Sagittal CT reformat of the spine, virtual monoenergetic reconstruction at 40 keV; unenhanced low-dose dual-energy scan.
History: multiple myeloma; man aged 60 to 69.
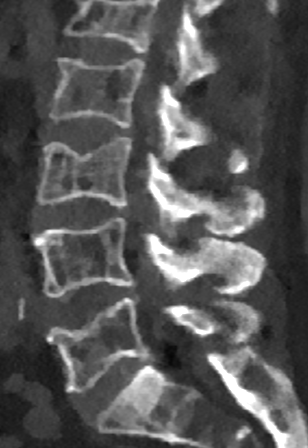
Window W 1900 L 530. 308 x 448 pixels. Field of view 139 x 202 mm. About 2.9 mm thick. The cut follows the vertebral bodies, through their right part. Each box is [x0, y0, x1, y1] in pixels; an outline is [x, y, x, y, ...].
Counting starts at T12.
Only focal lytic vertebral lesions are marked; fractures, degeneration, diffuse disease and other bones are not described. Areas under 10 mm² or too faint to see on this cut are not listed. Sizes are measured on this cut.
Vertebrae in view: T12 to L5.
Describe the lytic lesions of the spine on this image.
Lytic lesion, 18 mm, outline [95, 1, 102, 3, 102, 16, 84, 29, 74, 30, 74, 23, 82, 20, 86, 16, 92, 3]. Lytic lesion, 12 mm, at [131, 6, 148, 28]. Lytic lesion, 12 mm, at [71, 82, 83, 107]. Lytic lesion, 14 mm, at [105, 71, 126, 102]. 10 mm lytic lesion, in 3 parts (size of the first), [77, 168, 91, 189], [53, 153, 70, 165] and [62, 176, 72, 190]. Lytic lesion, 20 mm, in 3 parts (size of the first), outline [94, 234, 100, 238, 100, 244, 104, 250, 105, 265, 102, 275, 89, 273, 96, 265, 90, 256, 84, 255, 79, 249, 76, 252, 72, 252, 69, 248, 73, 245, 80, 248, 81, 246, 77, 238, 88, 237], outline [52, 246, 57, 250, 61, 268, 65, 274, 65, 282, 63, 284, 58, 283, 56, 273, 51, 263, 55, 258, 49, 253, 49, 249] and [110, 230, 118, 244]. Lytic lesion, 20 mm, in 2 parts (size of the first), [101, 309, 135, 350] and [71, 346, 89, 360].
Total: seven lytic lesions.